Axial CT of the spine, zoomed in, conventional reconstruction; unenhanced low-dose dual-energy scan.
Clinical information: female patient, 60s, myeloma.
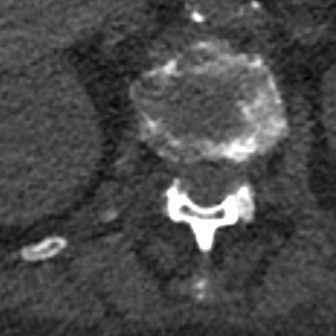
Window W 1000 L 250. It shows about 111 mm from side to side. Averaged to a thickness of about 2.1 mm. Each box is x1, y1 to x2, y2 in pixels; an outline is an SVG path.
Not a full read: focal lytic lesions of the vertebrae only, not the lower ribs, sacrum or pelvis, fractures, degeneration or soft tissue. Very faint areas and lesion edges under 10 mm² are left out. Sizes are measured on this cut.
Region: lumbar spine.
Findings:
No lytic lesion was outlined on this cut.